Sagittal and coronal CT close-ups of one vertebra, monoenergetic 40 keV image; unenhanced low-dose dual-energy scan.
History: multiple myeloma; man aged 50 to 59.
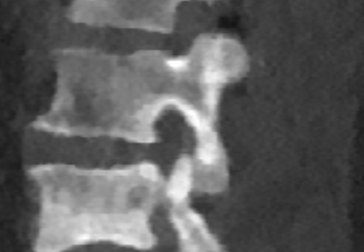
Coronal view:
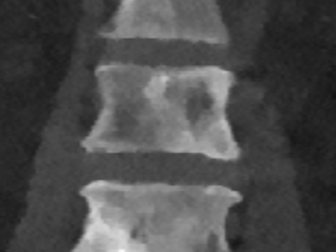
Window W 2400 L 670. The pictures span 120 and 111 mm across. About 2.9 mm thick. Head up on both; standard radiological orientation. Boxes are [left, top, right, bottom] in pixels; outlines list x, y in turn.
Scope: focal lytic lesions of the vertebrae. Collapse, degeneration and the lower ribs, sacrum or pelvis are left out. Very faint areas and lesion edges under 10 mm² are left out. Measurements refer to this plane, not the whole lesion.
The pictures show the lumbar spine.
Centered on L2. Also in view: L1 and L3.
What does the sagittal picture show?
- 15 x 8 mm lytic lesion, at [72, 84, 95, 125].
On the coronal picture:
- 15 x 9 mm lytic lesion, at [113, 101, 144, 139].
- 11 x 8 mm lytic lesion, at [185, 91, 209, 122].
- Partly shown lytic lesion, at [206, 234, 218, 251].
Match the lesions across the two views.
The lesion at [72, 84, 95, 125] (sagittal) is the one at [113, 101, 144, 139] (coronal): 8 mm front to back, 10 mm side to side, 14 mm tall.